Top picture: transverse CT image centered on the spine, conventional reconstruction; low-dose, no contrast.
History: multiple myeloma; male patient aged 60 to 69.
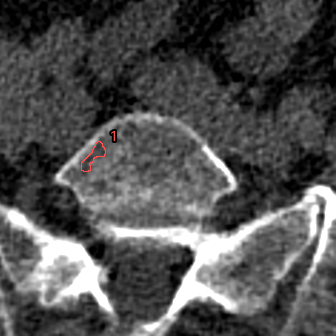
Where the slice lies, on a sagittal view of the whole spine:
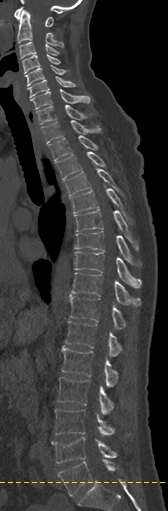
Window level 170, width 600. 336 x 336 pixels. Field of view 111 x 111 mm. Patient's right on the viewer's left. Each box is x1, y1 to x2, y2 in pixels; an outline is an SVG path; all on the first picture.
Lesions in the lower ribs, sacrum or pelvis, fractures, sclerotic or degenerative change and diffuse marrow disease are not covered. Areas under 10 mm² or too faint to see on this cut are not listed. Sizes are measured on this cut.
Level: L5.
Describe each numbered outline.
1. Osteolytic lesion, 11 x 4 mm, at x1=82 y1=142 x2=104 y2=170.